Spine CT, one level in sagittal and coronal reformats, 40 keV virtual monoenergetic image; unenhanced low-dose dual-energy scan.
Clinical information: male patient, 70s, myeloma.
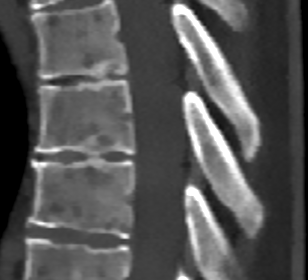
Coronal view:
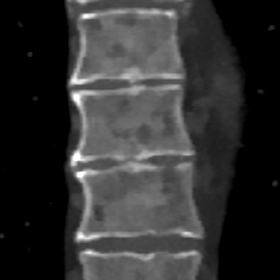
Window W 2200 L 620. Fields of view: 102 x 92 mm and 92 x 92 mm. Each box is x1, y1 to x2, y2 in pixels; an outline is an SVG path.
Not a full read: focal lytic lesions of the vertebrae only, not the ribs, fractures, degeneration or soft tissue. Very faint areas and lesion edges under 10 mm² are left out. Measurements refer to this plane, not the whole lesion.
Thoracic spine.
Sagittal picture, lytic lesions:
4 x 3 mm focal lytic lesion, at x1=49 y1=15 x2=59 y2=27. Focal lytic lesion, 5 x 3 mm, at x1=52 y1=103 x2=60 y2=117. 5 x 3 mm focal lytic lesion, at x1=100 y1=135 x2=113 y2=145.
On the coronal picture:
Focal lytic lesion, 6 x 4 mm, at x1=83 y1=19 x2=100 y2=30. Focal lytic lesion, 6 x 5 mm, at x1=136 y1=125 x2=150 y2=143. 6 x 3 mm focal lytic lesion, at x1=163 y1=116 x2=173 y2=135. 6 x 4 mm focal lytic lesion, at x1=92 y1=205 x2=105 y2=220.
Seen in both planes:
Sagittal x1=100 y1=135 x2=113 y2=145 matches coronal x1=136 y1=125 x2=150 y2=143; AP 4 mm, transverse 5 mm, craniocaudal 6 mm.